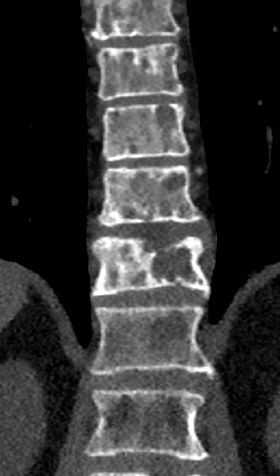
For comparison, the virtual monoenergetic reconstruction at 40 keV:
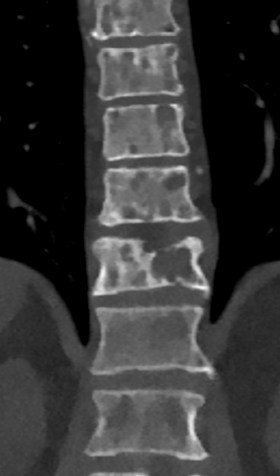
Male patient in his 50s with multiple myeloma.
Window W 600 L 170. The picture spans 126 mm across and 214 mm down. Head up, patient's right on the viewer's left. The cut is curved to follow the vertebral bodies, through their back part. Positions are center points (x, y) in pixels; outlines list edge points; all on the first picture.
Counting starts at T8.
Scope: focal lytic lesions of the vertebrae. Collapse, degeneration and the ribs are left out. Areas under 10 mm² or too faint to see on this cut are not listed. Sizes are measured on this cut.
Top picture: coronal reconstruction of a spine CT, virtual monoenergetic reconstruction at 80 keV; non-contrast, dual-layer spectral CT.
Levels shown: T8 to L3.
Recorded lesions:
Focal osteolytic lesion, 15 x 9 mm, outline (112, 2) (115, 2) (116, 7) (122, 15) (120, 17) (114, 17) (112, 15) (110, 17) (109, 23) (111, 25) (111, 30) (108, 33) (105, 33) (101, 26) (103, 7). 4 x 3 mm focal osteolytic lesion, at center (130, 27). Focal osteolytic lesion, partly shown, at center (146, 5). Focal osteolytic lesion, 5 x 3 mm, at center (167, 27). Focal osteolytic lesion, 9 x 5 mm, at center (110, 86). 6 x 4 mm focal osteolytic lesion, in 3 parts (size of the first), center (170, 83), center (170, 51) and center (146, 63). Focal osteolytic lesion, 4 x 3 mm, at center (133, 149). Focal osteolytic lesion, 13 x 9 mm, at center (165, 118). 8 x 5 mm focal osteolytic lesion, at center (131, 212). 9 x 4 mm focal osteolytic lesion, at center (138, 181). 6 x 3 mm focal osteolytic lesion, at center (165, 209). 10 x 7 mm focal osteolytic lesion, at center (174, 182). 8 x 4 mm focal osteolytic lesion, at center (112, 278). 8 x 5 mm focal osteolytic lesion, at center (126, 252). 8 x 5 mm focal osteolytic lesion, at center (138, 278). 23 x 16 mm focal osteolytic lesion, at center (172, 262). 14 x 8 mm focal osteolytic lesion, outline (172, 311) (179, 311) (182, 313) (187, 326) (191, 329) (186, 335) (177, 335) (173, 333) (177, 324) (176, 321) (173, 318) (165, 318). 17 x 9 mm focal osteolytic lesion, at center (119, 410).
Summary: 18 focal osteolytic lesions.